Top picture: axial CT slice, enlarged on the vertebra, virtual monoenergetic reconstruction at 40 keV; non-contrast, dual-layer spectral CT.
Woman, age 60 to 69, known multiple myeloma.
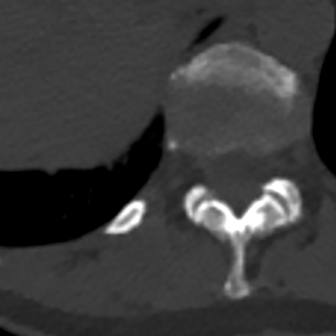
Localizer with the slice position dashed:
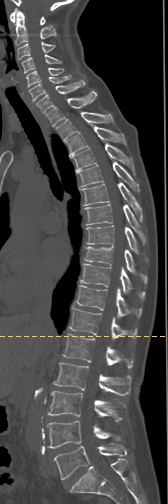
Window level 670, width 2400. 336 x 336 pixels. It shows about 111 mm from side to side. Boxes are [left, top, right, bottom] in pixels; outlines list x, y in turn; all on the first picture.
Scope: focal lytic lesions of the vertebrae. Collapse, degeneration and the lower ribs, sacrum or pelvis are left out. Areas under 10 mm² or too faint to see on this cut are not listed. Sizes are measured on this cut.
Levels in the slice: T12 and L1.
Recorded lesions:
No lytic lesion was outlined on this cut.